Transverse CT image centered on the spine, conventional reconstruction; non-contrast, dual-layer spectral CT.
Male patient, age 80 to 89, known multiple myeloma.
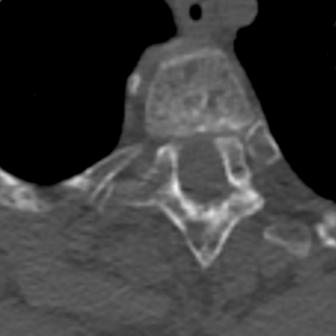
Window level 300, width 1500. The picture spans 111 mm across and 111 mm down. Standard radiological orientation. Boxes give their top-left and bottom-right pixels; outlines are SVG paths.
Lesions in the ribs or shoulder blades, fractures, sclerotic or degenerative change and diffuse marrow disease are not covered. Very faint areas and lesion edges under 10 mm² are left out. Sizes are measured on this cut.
The slice lies in the thoracic spine.
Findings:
[{"label": "lytic lesion", "size": "6 by 4 mm", "location": "x1=184 y1=61 x2=197 y2=77"},
{"label": "lytic lesion", "size": "7 by 4 mm", "location": "x1=208 y1=90 x2=221 y2=109"}]